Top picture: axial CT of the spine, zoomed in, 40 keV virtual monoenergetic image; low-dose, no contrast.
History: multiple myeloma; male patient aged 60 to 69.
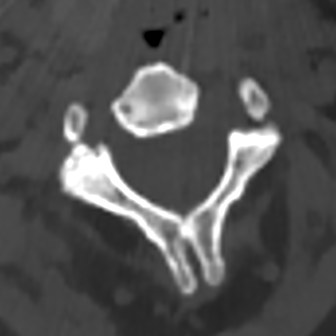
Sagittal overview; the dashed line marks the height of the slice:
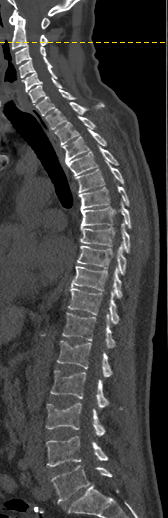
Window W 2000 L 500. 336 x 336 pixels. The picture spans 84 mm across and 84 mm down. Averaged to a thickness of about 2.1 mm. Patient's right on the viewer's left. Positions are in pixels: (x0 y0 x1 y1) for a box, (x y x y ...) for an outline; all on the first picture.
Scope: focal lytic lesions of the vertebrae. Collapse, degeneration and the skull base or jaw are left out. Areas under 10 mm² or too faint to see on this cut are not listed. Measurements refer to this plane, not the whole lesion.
Level: C2.
C2 lies at (60 63 278 292).
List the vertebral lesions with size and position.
No focal lytic lesion is marked on this image.